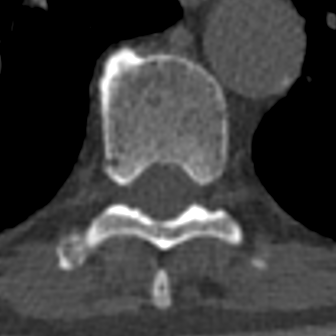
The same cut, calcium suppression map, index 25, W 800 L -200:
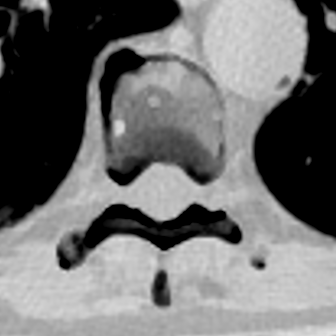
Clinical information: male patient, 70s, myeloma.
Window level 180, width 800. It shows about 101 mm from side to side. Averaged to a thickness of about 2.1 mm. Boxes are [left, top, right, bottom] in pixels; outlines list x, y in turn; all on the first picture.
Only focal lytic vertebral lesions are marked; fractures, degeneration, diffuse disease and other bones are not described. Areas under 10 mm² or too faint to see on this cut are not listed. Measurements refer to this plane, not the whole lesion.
Top picture: axial CT slice, enlarged on the vertebra, 120 keV virtual monoenergetic image; low-dose, no contrast.
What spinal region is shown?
The slice lies in the thoracic spine.
The slice cuts parts of T7 and T8.
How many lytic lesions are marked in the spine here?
Two lytic lesions.
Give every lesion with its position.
Lytic lesion, 5 x 3 mm, at [115, 118, 124, 135].
Lytic lesion, 10 x 4 mm, outline [155, 72, 162, 75, 162, 83, 152, 81, 138, 90, 132, 89, 132, 85, 141, 76, 146, 77].